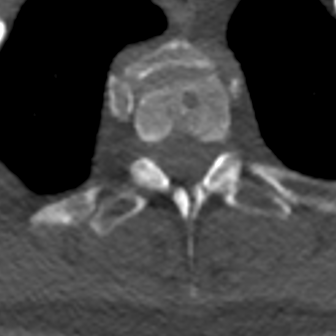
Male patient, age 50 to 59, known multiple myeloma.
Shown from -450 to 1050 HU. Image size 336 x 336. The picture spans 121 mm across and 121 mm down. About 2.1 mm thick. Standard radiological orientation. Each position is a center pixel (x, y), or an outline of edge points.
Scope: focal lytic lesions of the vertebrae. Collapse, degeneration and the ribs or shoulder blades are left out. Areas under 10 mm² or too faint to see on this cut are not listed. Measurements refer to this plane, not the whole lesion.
Axial CT of the spine, zoomed in, conventional image; low-dose, no contrast.
Region: thoracic spine.
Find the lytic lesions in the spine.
Focal osteolytic lesion, 0.7 x 0.5 cm, at center (190, 100).
In all, one focal osteolytic lesion on this image.